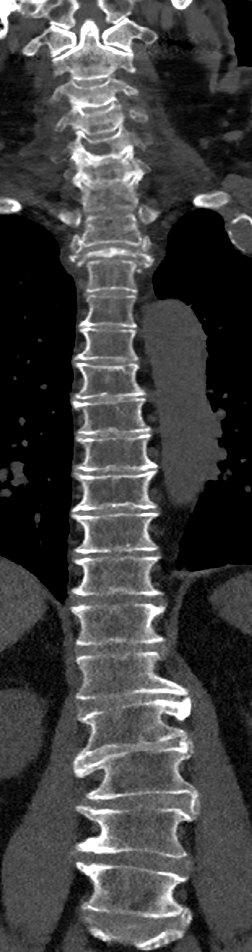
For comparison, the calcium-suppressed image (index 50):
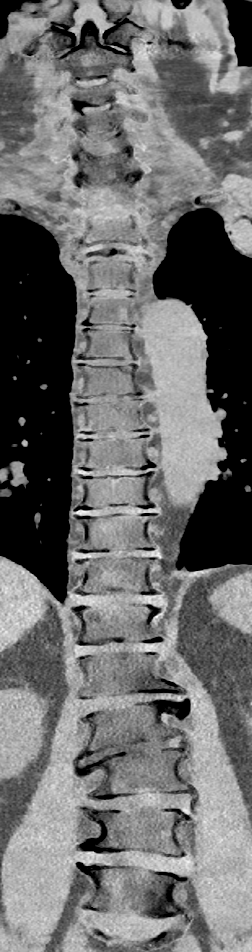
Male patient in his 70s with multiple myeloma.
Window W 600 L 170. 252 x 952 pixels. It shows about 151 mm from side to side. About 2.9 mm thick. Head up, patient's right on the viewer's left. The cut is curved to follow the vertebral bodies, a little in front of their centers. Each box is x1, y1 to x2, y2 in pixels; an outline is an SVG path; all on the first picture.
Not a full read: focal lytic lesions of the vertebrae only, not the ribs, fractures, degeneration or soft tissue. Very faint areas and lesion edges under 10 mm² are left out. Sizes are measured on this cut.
Top picture: spine CT, coronal reformat, virtual monoenergetic reconstruction at 80 keV; low-dose technique without contrast.
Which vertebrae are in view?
Vertebrae in view: C1 to L5.
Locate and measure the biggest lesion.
Lytic lesion, 19 mm, at x1=81 y1=138 x2=111 y2=154.
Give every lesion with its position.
Lytic lesion, 6 mm, at x1=82 y1=56 x2=88 y2=66.
Lytic lesion, 4 mm, at x1=91 y1=126 x2=96 y2=131.
Lytic lesion, 19 mm, at x1=81 y1=138 x2=111 y2=154.
Lytic lesion, 8 mm, at x1=120 y1=307 x2=126 y2=319.
Lytic lesion, 12 mm, at x1=130 y1=441 x2=141 y2=460.
Lytic lesion, 11 mm, at x1=94 y1=523 x2=112 y2=533.
Lytic lesion, 10 mm, at x1=112 y1=780 x2=125 y2=792.